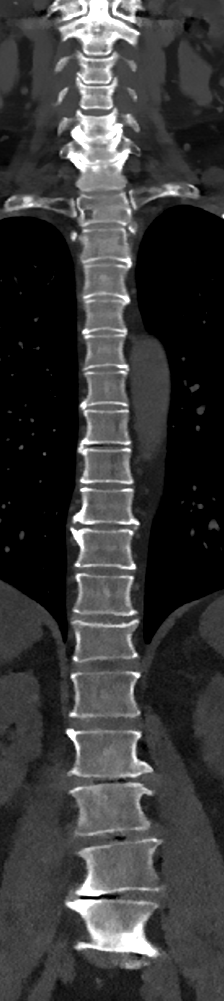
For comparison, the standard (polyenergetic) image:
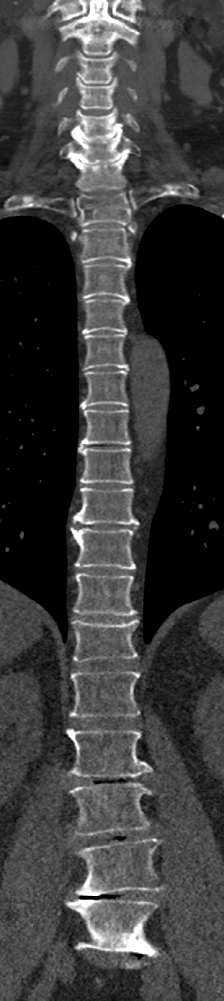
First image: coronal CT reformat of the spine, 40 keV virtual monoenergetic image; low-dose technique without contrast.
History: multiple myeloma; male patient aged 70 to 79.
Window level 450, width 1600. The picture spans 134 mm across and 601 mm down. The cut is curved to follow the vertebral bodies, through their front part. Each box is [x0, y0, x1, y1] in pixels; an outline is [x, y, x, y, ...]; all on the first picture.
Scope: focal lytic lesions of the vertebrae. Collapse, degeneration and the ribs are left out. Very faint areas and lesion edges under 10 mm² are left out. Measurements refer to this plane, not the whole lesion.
The image shows C1 to L5.
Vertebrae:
C1: [46, 0, 141, 22]; C2: [59, 0, 138, 54]; C3: [57, 52, 134, 83]; C4: [57, 80, 135, 108]; C5: [57, 109, 138, 139]; C6: [59, 129, 139, 163]; C7: [72, 156, 126, 190]; T1: [77, 192, 131, 225]; T2: [80, 228, 130, 262]; T3: [82, 264, 128, 299]; T4: [83, 300, 127, 332]; T5: [83, 335, 126, 368]; T6: [81, 371, 126, 406]; T7: [82, 410, 130, 443]; T8: [79, 449, 131, 483]; T9: [74, 489, 138, 524]; T10: [71, 529, 134, 569]; T11: [74, 574, 135, 614]; T12: [71, 620, 138, 661]; L1: [71, 672, 139, 716]; L2: [67, 730, 152, 776]; L3: [70, 784, 151, 834]; L4: [76, 839, 162, 894]; L5: [66, 900, 156, 954]
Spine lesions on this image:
Focal osteolytic lesion, 0.7 x 0.5 cm, at [84, 209, 92, 218]. 0.6 x 0.3 cm focal osteolytic lesion, at [114, 420, 118, 430]. Focal osteolytic lesion, 0.8 x 0.6 cm, at [111, 453, 121, 463].
Total: three focal osteolytic lesions. Largest: 0.8 x 0.6 cm.